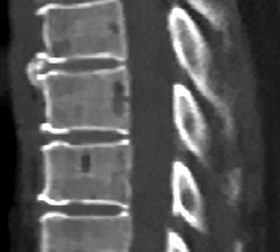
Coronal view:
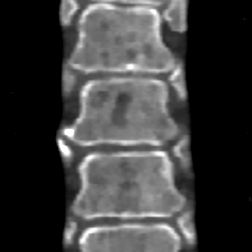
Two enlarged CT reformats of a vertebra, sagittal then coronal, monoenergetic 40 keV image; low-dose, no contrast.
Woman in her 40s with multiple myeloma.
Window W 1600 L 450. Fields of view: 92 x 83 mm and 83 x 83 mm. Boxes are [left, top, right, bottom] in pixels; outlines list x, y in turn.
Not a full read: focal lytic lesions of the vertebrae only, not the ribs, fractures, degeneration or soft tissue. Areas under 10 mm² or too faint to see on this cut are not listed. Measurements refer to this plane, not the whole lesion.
Thoracic spine.
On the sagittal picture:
1.0 x 0.4 cm focal lytic lesion, at [114, 82, 127, 113]. 0.6 x 0.3 cm focal lytic lesion, at [81, 153, 89, 171].
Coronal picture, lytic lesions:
Focal lytic lesion, 1.1 x 0.6 cm, at [112, 93, 131, 125].
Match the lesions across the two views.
Sagittal [114, 82, 127, 113] matches coronal [112, 93, 131, 125]; AP 4 mm, transverse 6 mm, craniocaudal 11 mm.